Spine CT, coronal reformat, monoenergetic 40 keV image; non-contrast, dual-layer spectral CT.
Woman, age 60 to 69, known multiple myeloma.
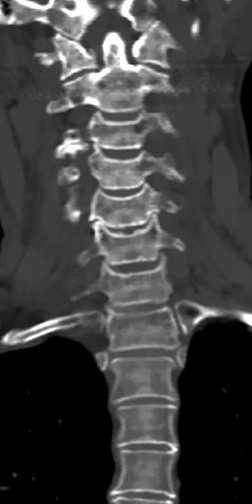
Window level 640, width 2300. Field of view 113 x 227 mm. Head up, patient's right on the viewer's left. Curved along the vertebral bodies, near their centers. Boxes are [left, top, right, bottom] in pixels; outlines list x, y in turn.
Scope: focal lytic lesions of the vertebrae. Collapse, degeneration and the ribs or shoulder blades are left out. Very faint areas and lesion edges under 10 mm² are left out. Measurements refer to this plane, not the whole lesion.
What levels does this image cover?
Vertebrae in view: C1 to T5.
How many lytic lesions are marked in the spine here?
Six focal lytic lesions.
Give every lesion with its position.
- 4 by 3 mm focal lytic lesion, at [126, 81, 135, 87].
- 7 by 5 mm focal lytic lesion, at [134, 121, 146, 133].
- 6 by 4 mm focal lytic lesion, at [138, 161, 150, 169].
- 6 by 4 mm focal lytic lesion, at [147, 226, 157, 238].
- 9 by 4 mm focal lytic lesion, at [149, 313, 168, 323].
- 9 by 4 mm focal lytic lesion, at [159, 472, 168, 490].